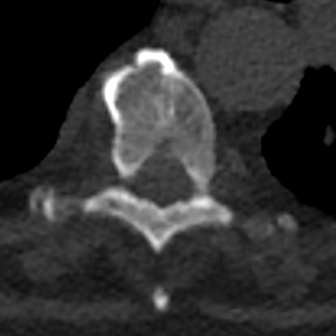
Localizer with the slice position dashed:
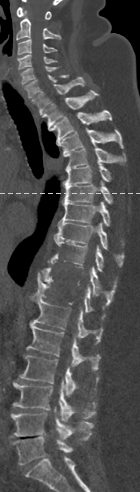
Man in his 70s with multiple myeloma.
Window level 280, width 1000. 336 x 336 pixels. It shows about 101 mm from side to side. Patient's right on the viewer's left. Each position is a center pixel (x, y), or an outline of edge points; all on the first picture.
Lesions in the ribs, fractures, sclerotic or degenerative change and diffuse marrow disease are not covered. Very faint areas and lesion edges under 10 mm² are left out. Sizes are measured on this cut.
Top picture: transverse CT image centered on the spine, virtual monoenergetic reconstruction at 80 keV; non-contrast, dual-layer spectral CT.
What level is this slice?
Level: T6.
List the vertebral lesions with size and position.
11 mm osteolytic lesion, at center (189, 121).